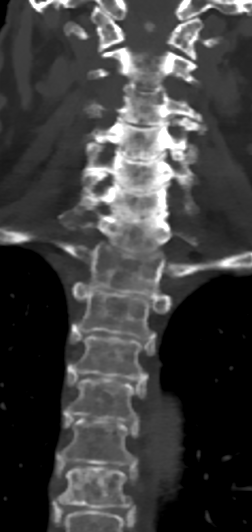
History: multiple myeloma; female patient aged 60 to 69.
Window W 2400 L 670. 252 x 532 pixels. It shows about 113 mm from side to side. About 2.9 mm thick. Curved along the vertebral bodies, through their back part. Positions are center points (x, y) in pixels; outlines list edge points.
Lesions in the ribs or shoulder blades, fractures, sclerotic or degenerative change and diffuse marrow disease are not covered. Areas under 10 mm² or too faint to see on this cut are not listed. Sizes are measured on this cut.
Spine CT, coronal reformat, 40 keV virtual monoenergetic image; low-dose, no contrast.
Vertebrae in view: C1 to T7.
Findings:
Focal osteolytic lesion, 6 mm, at center (94, 303). 9 mm focal osteolytic lesion, at center (114, 491).
Total: two focal osteolytic lesions. Largest: 9 mm.